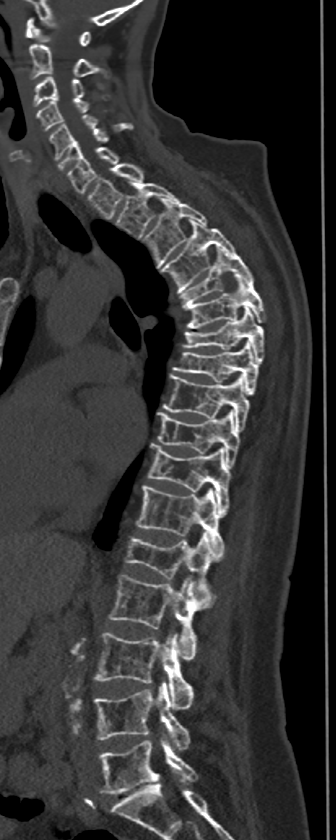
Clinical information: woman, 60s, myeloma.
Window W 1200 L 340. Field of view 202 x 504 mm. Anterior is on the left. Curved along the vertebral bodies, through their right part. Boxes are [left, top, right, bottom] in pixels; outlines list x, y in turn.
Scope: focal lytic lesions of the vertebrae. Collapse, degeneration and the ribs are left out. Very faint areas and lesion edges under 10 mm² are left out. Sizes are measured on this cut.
Spine CT, sagittal reformat, conventional image; low-dose, no contrast.
Levels shown: C1 to L5.
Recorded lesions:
- Osteolytic lesion, 10 mm, at [40, 83, 52, 96].
- Osteolytic lesion, 4 mm, at [71, 149, 75, 155].
- Osteolytic lesion, 6 mm, at [73, 169, 78, 178].
- Osteolytic lesion, 4 mm, at [134, 210, 140, 214].
- Osteolytic lesion, 14 mm, at [158, 235, 171, 257].
- Osteolytic lesion, 14 mm, at [174, 257, 190, 278].
- Osteolytic lesion, 5 mm, at [208, 281, 214, 288].
- Osteolytic lesion, 12 mm, seen as 2 separate areas, of which the first was measured, [210, 304, 228, 317] and [200, 305, 209, 310].
- Osteolytic lesion, 23 mm, at [173, 383, 205, 408].
- Osteolytic lesion, 18 mm, seen as 2 separate areas, of which the first was measured, [177, 426, 205, 441] and [166, 422, 175, 440].
- Osteolytic lesion, 19 mm, at [161, 460, 191, 480].
- Osteolytic lesion, 12 mm, at [204, 461, 218, 476].
- Osteolytic lesion, 18 mm, seen as 2 separate areas, of which the first was measured, [169, 500, 184, 529] and [155, 497, 168, 525].
- Osteolytic lesion, 18 mm, seen as 2 separate areas, of which the first was measured, outline [176, 548, 179, 548, 181, 550, 181, 553, 175, 559, 174, 562, 170, 564, 169, 568, 163, 569, 156, 564, 156, 554, 165, 552, 171, 557, 175, 552] and [133, 546, 150, 559].
- Osteolytic lesion, 17 mm, seen as 2 separate areas, of which the first was measured, [148, 590, 162, 615] and [127, 585, 145, 614].
- Osteolytic lesion, 19 mm, seen as 4 separate areas, of which the first was measured, [106, 640, 122, 671], [124, 644, 150, 661], [135, 671, 140, 676] and [121, 669, 126, 674].
- Osteolytic lesion, 22 mm, outline [128, 699, 130, 699, 132, 703, 130, 708, 126, 711, 126, 715, 124, 717, 124, 727, 120, 731, 115, 731, 112, 722, 109, 719, 106, 719, 100, 703, 103, 702, 106, 705, 109, 705, 113, 702, 114, 705, 117, 707, 121, 702, 124, 702].
- Osteolytic lesion, 19 mm, at [109, 757, 130, 782].